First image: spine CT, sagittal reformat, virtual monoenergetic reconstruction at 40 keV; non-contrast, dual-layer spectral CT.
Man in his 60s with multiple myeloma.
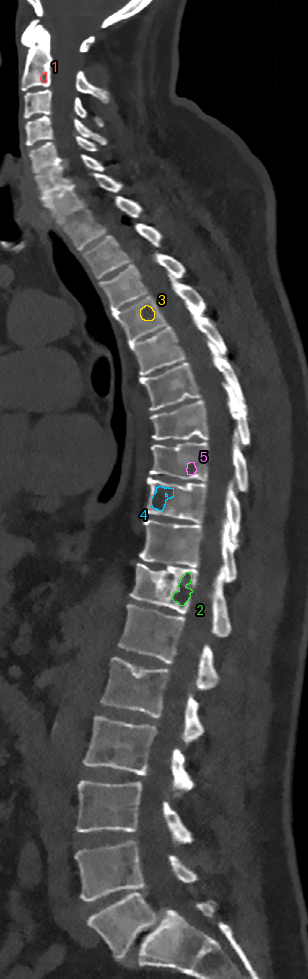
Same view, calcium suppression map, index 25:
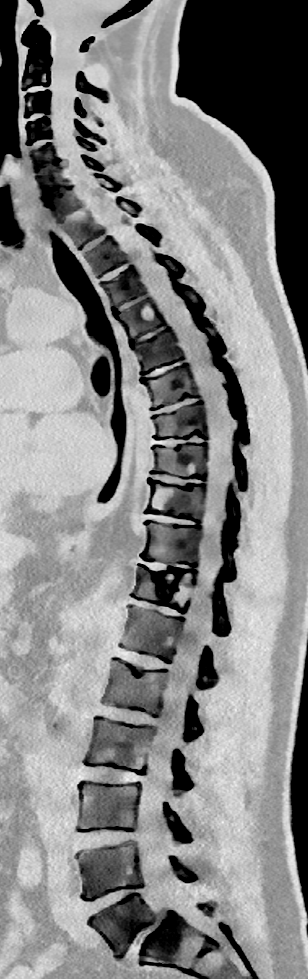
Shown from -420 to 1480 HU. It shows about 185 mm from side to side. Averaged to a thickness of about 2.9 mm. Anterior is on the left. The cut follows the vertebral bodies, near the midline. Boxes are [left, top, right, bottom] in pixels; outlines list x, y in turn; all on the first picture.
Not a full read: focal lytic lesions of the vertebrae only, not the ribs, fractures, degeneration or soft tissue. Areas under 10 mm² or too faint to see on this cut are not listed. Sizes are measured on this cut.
Levels shown: C1 to L5.
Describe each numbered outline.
1. 0.6 x 0.3 cm osteolytic lesion, at [41, 73, 45, 81].
2. 2.0 x 0.9 cm osteolytic lesion, outline [186, 573, 189, 573, 190, 578, 189, 582, 186, 583, 184, 587, 191, 591, 188, 593, 189, 596, 183, 604, 180, 604, 178, 601, 174, 600, 173, 596, 175, 593, 180, 591, 179, 585].
3. 0.9 x 0.8 cm osteolytic lesion, at [141, 306, 153, 319].
4. Osteolytic lesion, 1.6 x 1.0 cm, at [152, 487, 172, 509].
5. 0.7 x 0.5 cm osteolytic lesion, at [187, 463, 195, 473].